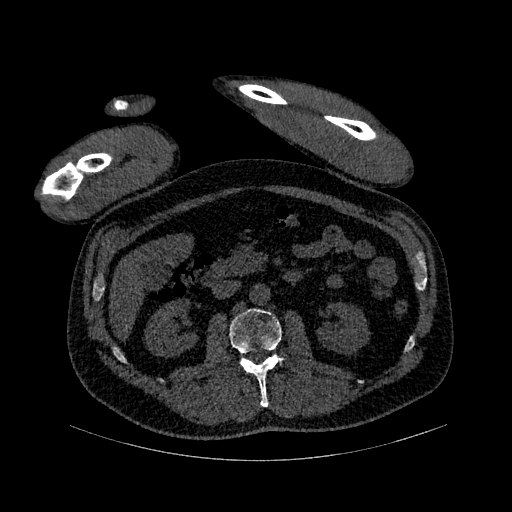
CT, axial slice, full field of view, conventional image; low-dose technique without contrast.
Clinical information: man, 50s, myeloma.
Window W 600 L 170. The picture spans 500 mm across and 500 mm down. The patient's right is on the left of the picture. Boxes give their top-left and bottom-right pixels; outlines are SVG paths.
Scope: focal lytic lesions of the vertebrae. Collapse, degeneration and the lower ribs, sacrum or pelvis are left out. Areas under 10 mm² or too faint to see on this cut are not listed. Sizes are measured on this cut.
Lumbar spine.
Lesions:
14 x 9 mm osteolytic lesion, at x1=258 y1=313 x2=271 y2=322; attenuation near -10 HU.